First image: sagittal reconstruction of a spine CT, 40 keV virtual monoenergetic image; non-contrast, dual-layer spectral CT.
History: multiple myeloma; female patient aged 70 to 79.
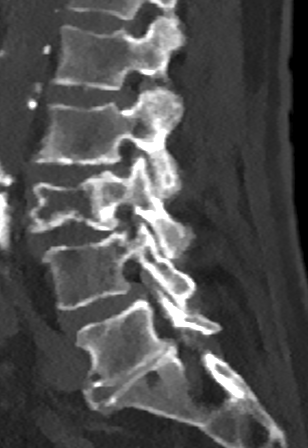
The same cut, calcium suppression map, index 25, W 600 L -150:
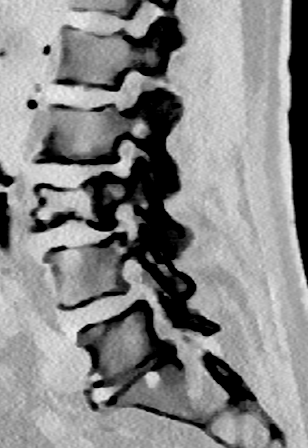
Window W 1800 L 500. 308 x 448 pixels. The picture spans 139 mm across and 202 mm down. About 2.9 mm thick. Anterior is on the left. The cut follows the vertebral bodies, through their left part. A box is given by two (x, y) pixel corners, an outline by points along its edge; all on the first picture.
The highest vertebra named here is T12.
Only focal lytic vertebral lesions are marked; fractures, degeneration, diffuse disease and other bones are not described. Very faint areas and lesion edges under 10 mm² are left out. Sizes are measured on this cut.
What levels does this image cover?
Vertebrae in view: T12 to L5.
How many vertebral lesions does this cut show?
Two focal osteolytic lesions.
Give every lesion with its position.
- 25 mm focal osteolytic lesion, in 3 parts (size of the first), (38, 189)-(91, 218), (55, 183)-(77, 186) and (114, 186)-(122, 197).
- 11 mm focal osteolytic lesion, at (60, 251)-(82, 273).